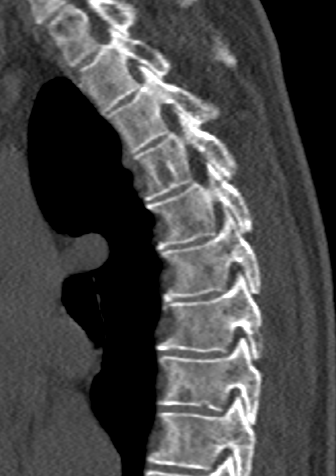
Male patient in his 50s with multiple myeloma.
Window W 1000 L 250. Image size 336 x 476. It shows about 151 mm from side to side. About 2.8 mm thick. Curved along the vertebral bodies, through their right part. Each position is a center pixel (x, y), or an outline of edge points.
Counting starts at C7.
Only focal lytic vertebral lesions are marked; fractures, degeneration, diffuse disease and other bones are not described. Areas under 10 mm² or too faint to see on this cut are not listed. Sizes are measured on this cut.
Spine CT, sagittal reformat, conventional image; unenhanced low-dose dual-energy scan.
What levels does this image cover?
Levels shown: C7 to T10.
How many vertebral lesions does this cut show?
Six lytic lesions.
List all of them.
0.9 x 0.4 cm lytic lesion, at center (145, 52).
1.6 x 0.6 cm lytic lesion, at center (163, 168).
0.6 x 0.4 cm lytic lesion, at center (196, 228).
0.4 x 0.4 cm lytic lesion, at center (208, 270).
0.5 x 0.4 cm lytic lesion, at center (185, 396).
0.6 x 0.5 cm lytic lesion, at center (231, 371).